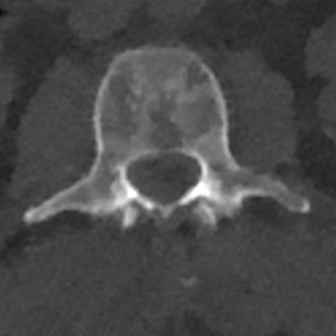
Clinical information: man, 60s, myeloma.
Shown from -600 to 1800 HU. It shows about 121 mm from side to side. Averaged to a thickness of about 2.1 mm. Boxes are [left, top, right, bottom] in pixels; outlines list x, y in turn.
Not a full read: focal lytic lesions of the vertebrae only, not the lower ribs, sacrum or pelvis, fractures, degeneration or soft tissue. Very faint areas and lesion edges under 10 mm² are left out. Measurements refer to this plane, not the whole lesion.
Transverse CT image centered on the spine, virtual monoenergetic reconstruction at 40 keV; low-dose technique without contrast.
The slice lies in the lumbar spine.
The slice cuts parts of L2 and L3.
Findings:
Osteolytic lesion, 18 mm, at [150, 99, 181, 150].
Osteolytic lesion, 10 mm, at [188, 61, 208, 87].